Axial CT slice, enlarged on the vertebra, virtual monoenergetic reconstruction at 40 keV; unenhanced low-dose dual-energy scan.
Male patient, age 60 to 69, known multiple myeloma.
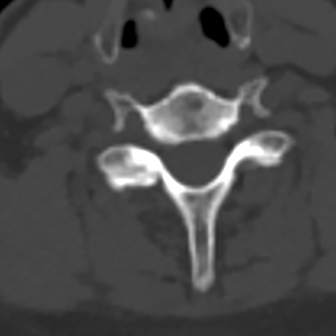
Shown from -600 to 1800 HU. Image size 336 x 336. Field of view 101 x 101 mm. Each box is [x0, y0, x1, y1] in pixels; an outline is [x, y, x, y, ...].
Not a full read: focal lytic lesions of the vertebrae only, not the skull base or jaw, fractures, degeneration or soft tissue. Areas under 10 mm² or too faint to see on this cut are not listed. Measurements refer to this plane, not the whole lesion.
Cervical spine.
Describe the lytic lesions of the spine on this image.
No lytic lesion was outlined on this cut.